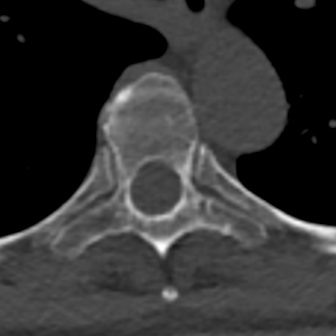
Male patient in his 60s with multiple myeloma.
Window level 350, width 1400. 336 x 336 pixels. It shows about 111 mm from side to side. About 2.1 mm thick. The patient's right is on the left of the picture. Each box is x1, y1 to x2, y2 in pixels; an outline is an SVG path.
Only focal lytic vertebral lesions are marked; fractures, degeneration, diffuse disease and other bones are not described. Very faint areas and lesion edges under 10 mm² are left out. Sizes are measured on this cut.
Axial CT slice, enlarged on the vertebra, conventional reconstruction; low-dose technique without contrast.
Thoracic spine.
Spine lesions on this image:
No lytic lesion was outlined on this cut.